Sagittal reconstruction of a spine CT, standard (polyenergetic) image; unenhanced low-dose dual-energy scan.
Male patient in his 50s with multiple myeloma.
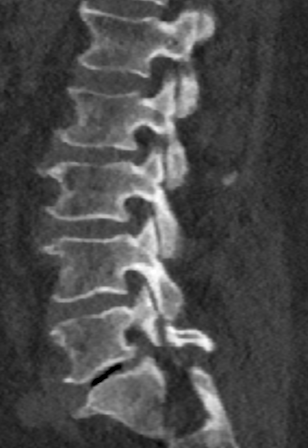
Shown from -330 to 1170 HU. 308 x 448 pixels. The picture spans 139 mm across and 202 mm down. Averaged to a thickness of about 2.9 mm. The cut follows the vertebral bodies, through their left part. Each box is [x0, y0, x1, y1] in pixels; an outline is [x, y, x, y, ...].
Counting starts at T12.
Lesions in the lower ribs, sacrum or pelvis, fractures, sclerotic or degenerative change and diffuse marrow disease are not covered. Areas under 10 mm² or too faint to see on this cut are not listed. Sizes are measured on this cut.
The image shows T12 to L5.
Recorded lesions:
6 x 5 mm lytic lesion, at [132, 25, 144, 36]. Lytic lesion, 5 x 2 mm, at [104, 108, 115, 113]. Lytic lesion, 5 x 4 mm, at [78, 343, 88, 351].
Summary: three lytic lesions.